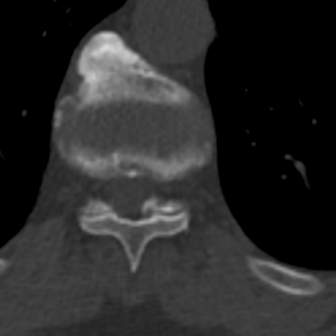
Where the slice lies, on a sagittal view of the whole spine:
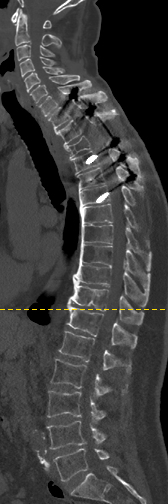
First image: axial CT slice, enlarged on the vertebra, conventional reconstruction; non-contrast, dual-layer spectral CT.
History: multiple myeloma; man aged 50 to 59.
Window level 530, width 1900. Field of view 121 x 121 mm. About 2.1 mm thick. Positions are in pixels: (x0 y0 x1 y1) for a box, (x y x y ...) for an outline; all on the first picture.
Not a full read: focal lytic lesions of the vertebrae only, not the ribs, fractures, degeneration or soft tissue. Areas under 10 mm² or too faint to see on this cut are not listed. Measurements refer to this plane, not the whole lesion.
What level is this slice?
Levels in the slice: T11 and T12.
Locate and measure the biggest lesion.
No focal lytic lesion is marked on this image.